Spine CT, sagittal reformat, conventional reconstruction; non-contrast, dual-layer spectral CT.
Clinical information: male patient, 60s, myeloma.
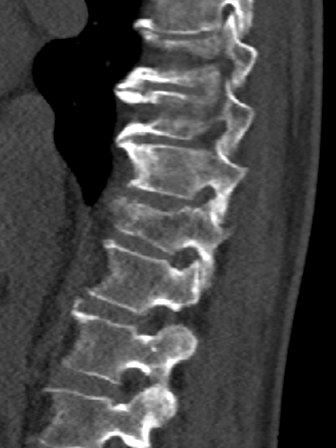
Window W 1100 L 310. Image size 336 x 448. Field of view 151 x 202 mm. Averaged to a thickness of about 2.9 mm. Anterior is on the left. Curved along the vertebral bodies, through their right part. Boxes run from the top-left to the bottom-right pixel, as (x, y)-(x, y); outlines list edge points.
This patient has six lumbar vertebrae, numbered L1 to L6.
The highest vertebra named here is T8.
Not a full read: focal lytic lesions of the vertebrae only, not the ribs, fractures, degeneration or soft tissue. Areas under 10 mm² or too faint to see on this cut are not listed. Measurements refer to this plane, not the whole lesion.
The image shows T8 to L3.
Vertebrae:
T8: (135, 0)-(252, 38)
T9: (118, 15)-(257, 87)
T10: (116, 85)-(253, 152)
T11: (119, 139)-(244, 215)
T12: (112, 198)-(229, 285)
L1: (89, 241)-(203, 314)
L2: (63, 311)-(195, 425)
L3: (40, 387)-(155, 447)
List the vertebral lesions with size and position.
[{"label": "osteolytic lesion", "size": "5 mm", "location": "(205, 13)-(214, 20)"},
{"label": "osteolytic lesion", "size": "12 mm", "location": "in 2 parts (size of the first), (161, 214)-(187, 227) and (145, 228)-(161, 240)"}]